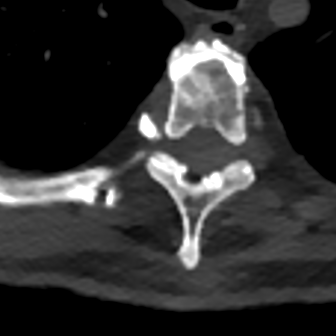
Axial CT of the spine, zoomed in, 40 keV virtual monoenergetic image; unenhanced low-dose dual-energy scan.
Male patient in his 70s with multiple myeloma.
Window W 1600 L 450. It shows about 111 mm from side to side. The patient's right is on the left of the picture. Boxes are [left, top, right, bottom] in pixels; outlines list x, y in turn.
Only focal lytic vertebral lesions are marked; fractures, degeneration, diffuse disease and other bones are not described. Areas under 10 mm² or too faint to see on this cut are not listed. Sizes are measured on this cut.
Region: thoracic spine.
Spine lesions on this image:
No lytic lesion is recorded on this cut.